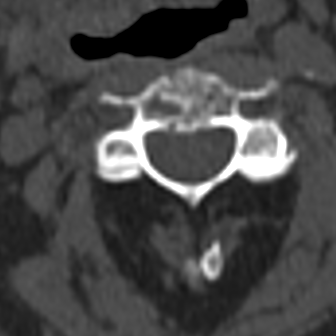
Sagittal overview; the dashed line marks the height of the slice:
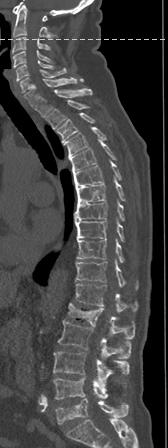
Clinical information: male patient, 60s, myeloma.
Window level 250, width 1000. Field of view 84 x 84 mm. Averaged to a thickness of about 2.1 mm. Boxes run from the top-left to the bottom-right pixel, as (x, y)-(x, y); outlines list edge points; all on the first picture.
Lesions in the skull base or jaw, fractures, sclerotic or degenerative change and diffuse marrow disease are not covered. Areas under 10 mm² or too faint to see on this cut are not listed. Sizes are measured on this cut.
Top picture: axial CT slice, enlarged on the vertebra, standard (polyenergetic) image; non-contrast, dual-layer spectral CT.
The slice cuts parts of C2 and C3.
Recorded lesions:
| Finding | Size | Location |
|---|---|---|
| focal lytic lesion | 9 x 5 mm | (145, 96)-(179, 115) |